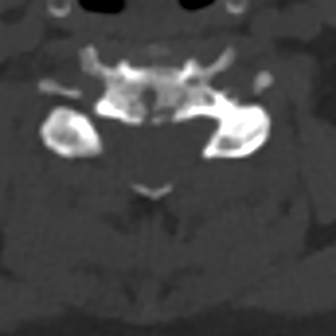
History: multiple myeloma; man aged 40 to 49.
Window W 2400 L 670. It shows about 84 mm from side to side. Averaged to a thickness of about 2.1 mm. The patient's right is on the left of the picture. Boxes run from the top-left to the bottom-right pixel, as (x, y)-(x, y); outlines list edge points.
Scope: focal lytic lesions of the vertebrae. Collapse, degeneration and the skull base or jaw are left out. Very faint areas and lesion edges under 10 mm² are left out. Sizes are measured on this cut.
Transverse CT image centered on the spine, 40 keV virtual monoenergetic image; non-contrast, dual-layer spectral CT.
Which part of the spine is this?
The slice lies in the cervical spine.
Vertebra: (39, 48)-(272, 156).
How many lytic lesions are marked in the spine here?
One lytic lesion.
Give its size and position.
6 by 4 mm lytic lesion, at (141, 87)-(155, 112).